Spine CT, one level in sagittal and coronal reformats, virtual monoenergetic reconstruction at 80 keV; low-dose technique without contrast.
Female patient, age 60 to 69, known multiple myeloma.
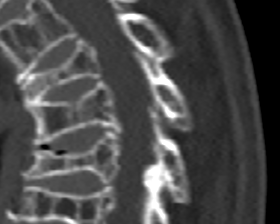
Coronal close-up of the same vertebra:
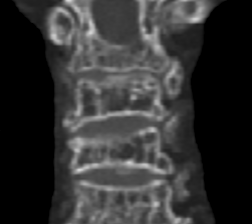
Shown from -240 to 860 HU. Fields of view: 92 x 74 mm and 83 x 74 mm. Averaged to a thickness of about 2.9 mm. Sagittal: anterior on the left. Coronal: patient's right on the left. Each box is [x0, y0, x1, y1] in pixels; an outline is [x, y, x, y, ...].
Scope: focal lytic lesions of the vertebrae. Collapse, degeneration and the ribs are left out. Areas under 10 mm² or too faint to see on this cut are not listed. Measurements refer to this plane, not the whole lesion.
Region: thoracic spine.
The pictures are centered on T6. Neighbors in view: T4, T5, T7 and T8.
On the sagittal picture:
Partly shown osteolytic lesion, in 2 parts, [0, 25, 40, 47] and [44, 14, 62, 30]. 6 mm osteolytic lesion, at [73, 54, 84, 70]. Osteolytic lesion, 9 mm, at [47, 107, 66, 132]. 5 mm osteolytic lesion, at [48, 159, 63, 169]. Osteolytic lesion, 6 mm, at [97, 145, 110, 163]. Osteolytic lesion, 7 mm, in 3 parts (size of the first), [56, 198, 75, 216], [37, 193, 50, 214] and [82, 200, 93, 218].
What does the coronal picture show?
Osteolytic lesion, 14 mm, in 2 parts (size of the first), [110, 93, 150, 110] and [83, 90, 94, 115]. Osteolytic lesion, 6 mm, at [80, 149, 90, 163]. Osteolytic lesion, 12 mm, at [110, 137, 145, 161]. Osteolytic lesion, 5 mm, at [157, 186, 165, 200].
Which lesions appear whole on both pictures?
The lesion at [97, 145, 110, 163] (sagittal) is the one at [110, 137, 145, 161] (coronal): 4 mm front to back, 12 mm side to side, 8 mm tall.